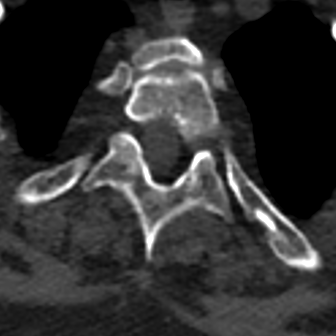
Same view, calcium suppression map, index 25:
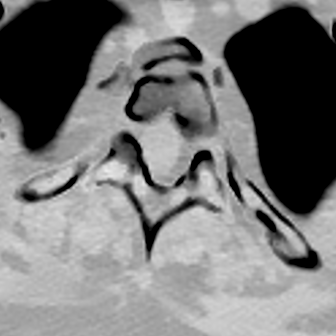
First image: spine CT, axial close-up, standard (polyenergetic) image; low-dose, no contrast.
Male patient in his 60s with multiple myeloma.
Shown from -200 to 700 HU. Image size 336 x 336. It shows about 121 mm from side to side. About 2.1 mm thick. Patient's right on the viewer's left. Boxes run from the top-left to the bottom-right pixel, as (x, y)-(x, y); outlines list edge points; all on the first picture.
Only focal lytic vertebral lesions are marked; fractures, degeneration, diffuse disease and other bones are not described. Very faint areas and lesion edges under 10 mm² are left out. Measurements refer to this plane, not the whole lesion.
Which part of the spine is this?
Thoracic spine.
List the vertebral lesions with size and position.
No focal lytic lesion is marked on this image.